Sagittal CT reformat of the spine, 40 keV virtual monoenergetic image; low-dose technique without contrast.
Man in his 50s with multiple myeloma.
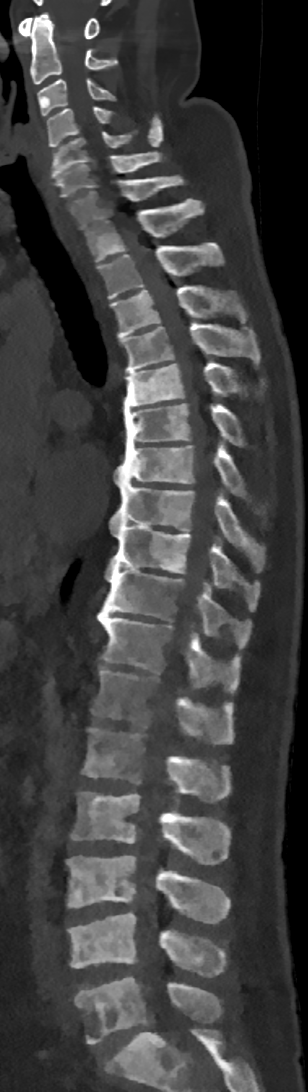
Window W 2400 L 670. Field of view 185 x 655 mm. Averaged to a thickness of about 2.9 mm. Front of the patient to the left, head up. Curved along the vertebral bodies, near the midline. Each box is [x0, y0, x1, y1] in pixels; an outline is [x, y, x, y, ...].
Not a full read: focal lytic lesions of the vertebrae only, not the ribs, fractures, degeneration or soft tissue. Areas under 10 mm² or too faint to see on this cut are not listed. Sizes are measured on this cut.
Levels shown: C1 to L5.
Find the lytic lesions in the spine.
- Focal lytic lesion, 7 mm, at [67, 150, 78, 158].
- Focal lytic lesion, 6 mm, at [125, 318, 132, 326].
- Focal lytic lesion, 12 mm, at [137, 535, 151, 550].
- Focal lytic lesion, 7 mm, at [94, 742, 101, 752].
- Focal lytic lesion, 5 mm, at [98, 802, 103, 809].
- Focal lytic lesion, 5 mm, at [213, 852, 218, 857].
- Focal lytic lesion, 6 mm, at [115, 888, 122, 896].
- Focal lytic lesion, 16 mm, seen as 2 separate areas, of which the first was measured, [83, 1012, 100, 1037] and [105, 1009, 117, 1028].